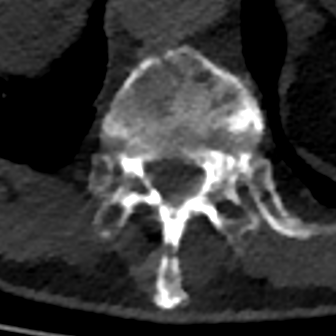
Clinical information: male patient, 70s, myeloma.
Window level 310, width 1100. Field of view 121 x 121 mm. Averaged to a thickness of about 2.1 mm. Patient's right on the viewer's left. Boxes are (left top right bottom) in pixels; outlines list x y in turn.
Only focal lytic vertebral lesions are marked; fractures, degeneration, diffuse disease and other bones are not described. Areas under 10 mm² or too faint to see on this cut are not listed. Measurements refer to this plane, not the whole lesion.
Axial CT of the spine, zoomed in, monoenergetic 40 keV image; low-dose, no contrast.
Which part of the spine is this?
Region: thoracic spine.
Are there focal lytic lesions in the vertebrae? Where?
- Lytic lesion, 7 x 5 mm, seen as 2 separate areas, of which the first was measured, (195 72 211 86) and (222 94 231 104).